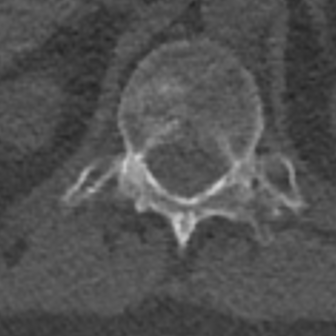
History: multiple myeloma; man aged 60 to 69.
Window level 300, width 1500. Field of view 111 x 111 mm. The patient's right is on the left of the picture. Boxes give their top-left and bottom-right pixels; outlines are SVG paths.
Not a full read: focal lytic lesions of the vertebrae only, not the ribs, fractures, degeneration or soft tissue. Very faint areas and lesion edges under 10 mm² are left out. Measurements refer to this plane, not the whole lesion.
Axial CT slice, enlarged on the vertebra, standard (polyenergetic) image; unenhanced low-dose dual-energy scan.
The slice lies in the thoracic spine.
Level: T12.
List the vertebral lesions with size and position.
10 by 5 mm focal osteolytic lesion, at x1=159 y1=49 x2=187 y2=66.
In all, one focal osteolytic lesion on this image.